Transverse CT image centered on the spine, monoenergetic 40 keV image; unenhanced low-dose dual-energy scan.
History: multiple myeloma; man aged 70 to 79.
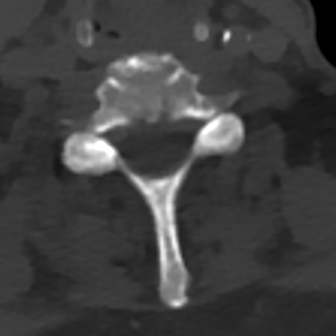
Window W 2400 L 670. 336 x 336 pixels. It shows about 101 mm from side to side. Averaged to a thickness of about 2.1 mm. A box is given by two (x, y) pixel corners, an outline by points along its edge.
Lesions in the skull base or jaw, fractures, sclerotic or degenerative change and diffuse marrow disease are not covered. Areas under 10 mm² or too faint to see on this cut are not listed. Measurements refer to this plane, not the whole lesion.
The slice lies in the cervical spine.
Recorded lesions:
No focal lytic lesion is marked on this image.